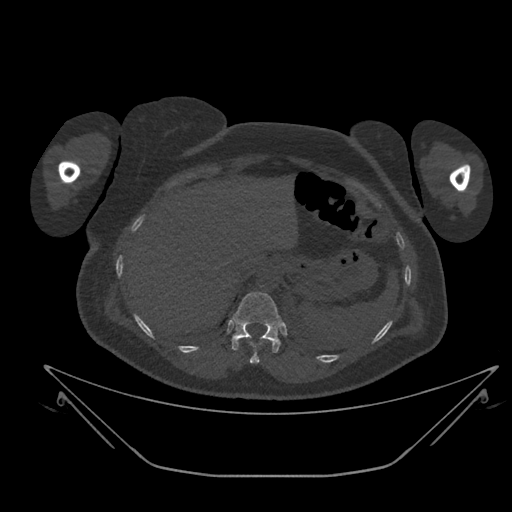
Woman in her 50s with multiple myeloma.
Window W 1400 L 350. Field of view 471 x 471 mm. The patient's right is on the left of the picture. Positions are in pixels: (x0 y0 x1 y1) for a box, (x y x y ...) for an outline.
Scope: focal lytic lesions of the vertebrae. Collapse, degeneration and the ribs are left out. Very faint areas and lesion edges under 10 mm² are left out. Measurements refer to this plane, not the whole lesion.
Axial CT slice of the trunk, conventional reconstruction; unenhanced low-dose dual-energy scan.
Region: thoracic spine.
The vertebra's cross-section is at (231 292 281 352).
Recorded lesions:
No focal lytic lesion is marked on this image.